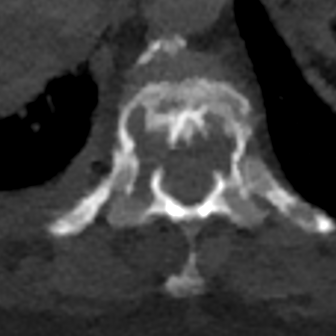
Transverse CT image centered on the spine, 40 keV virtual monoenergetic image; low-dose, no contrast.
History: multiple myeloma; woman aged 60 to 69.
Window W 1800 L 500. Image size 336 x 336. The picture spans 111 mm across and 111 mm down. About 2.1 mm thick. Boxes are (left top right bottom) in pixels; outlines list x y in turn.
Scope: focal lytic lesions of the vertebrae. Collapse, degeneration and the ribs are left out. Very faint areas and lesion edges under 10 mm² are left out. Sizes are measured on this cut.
The slice lies in the thoracic spine.
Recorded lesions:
32 x 12 mm focal lytic lesion, seen as 2 separate areas, of which the first was measured, outline (138 105 144 109 145 128 150 132 165 134 165 149 150 172 148 202 133 197 136 189 134 183 139 174 141 161 136 153 136 142 127 129 127 119) and outline (206 114 211 114 222 131 236 143 236 147 230 154 230 171 227 174 216 168 212 158 206 152 196 151 192 146 193 136 200 134 209 125 204 117).
In all, one focal lytic lesion on this image.